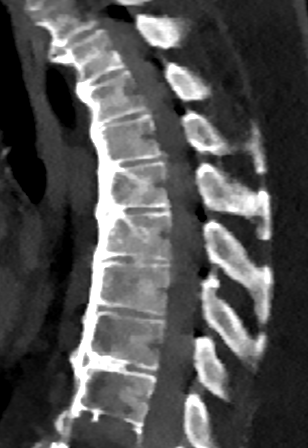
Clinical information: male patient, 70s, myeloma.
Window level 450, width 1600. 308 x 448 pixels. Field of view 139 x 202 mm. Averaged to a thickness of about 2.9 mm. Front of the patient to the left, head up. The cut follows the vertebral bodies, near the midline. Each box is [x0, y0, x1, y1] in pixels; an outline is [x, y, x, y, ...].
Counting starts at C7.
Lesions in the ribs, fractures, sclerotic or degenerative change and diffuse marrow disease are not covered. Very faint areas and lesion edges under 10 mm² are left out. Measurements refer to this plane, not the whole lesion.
Sagittal reconstruction of a spine CT, monoenergetic 40 keV image; non-contrast, dual-layer spectral CT.
Vertebrae in view: C7 to T10.
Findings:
Focal osteolytic lesion, 1.6 x 0.8 cm, at [94, 316, 111, 350]. 1.7 x 0.7 cm focal osteolytic lesion, outline [102, 372, 107, 372, 104, 377, 106, 384, 99, 390, 97, 401, 88, 404, 90, 395, 89, 385]. Partly shown focal osteolytic lesion, outline [77, 421, 86, 421, 113, 429, 129, 428, 136, 435, 136, 441, 132, 447, 70, 447, 73, 435, 72, 426].
Total: three focal osteolytic lesions.